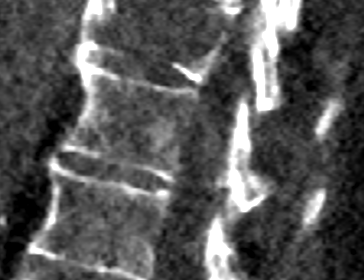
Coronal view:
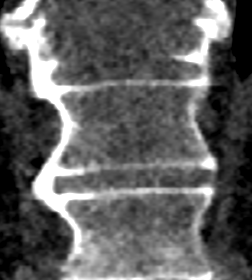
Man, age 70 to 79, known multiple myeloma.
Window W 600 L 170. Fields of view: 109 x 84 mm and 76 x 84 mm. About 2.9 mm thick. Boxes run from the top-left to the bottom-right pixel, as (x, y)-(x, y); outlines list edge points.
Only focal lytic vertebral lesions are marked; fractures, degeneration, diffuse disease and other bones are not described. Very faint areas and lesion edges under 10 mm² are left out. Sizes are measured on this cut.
Sagittal and coronal CT close-ups of one vertebra, conventional image; low-dose, no contrast.
The pictures show the thoracic and lumbar spine.
The pictures are centered on T12. Neighbors in view: T10, T11 and L1.
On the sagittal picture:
Partly shown lytic lesion, outline (117, 0) (210, 0) (204, 8) (207, 28) (198, 37) (198, 42) (208, 45) (209, 50) (187, 63) (159, 58) (157, 55) (162, 49) (154, 43) (152, 33) (141, 33) (140, 23) (130, 12) (119, 13).
1.4 x 1.0 cm lytic lesion, outline (116, 120) (149, 122) (143, 129) (149, 136) (144, 153) (138, 153) (129, 142) (128, 130) (121, 139) (112, 141) (108, 138) (111, 132) (105, 126).
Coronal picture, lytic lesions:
- Partly shown lytic lesion, outline (41, 0) (47, 0) (53, 15) (58, 11) (55, 0) (200, 0) (200, 9) (185, 0) (181, 3) (185, 10) (179, 14) (160, 12) (148, 28) (134, 13) (127, 39) (96, 56) (78, 58) (68, 53) (69, 38) (59, 50) (55, 49) (55, 34) (45, 29) (48, 14) (39, 10).
- 1.8 x 1.1 cm lytic lesion, outline (137, 120) (157, 121) (145, 133) (147, 137) (155, 140) (151, 150) (140, 152) (134, 149) (126, 155) (131, 160) (114, 160) (107, 153) (111, 140) (116, 138) (111, 132) (117, 128) (132, 128).
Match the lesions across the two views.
Sagittal (105, 120)-(149, 153) matches coronal (107, 120)-(157, 161); AP 13 mm, transverse 15 mm, craniocaudal 12 mm.